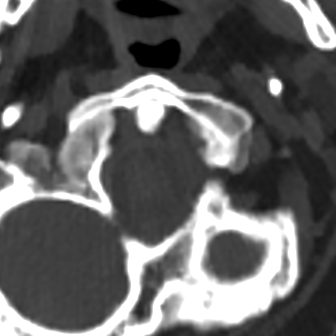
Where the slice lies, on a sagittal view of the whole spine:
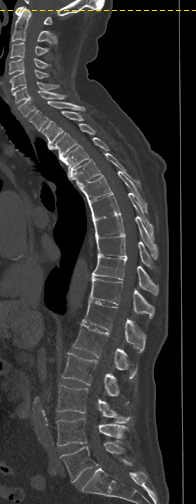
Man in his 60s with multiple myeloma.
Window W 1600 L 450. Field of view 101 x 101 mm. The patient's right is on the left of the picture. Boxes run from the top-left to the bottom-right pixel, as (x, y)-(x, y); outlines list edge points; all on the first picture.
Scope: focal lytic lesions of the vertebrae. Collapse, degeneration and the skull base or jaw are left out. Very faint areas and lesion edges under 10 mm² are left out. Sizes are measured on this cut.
First image: transverse CT image centered on the spine, monoenergetic 40 keV image; low-dose, no contrast.
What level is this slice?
The slice cuts parts of C1 and C2.
The vertebra's cross-section is at (69, 73)-(251, 173).
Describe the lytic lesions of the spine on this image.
No lytic lesion is recorded on this cut.